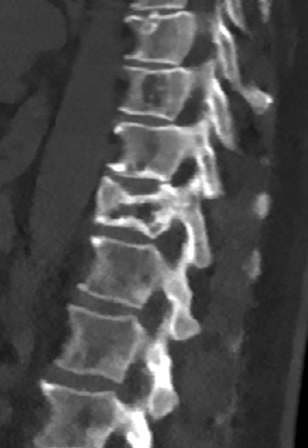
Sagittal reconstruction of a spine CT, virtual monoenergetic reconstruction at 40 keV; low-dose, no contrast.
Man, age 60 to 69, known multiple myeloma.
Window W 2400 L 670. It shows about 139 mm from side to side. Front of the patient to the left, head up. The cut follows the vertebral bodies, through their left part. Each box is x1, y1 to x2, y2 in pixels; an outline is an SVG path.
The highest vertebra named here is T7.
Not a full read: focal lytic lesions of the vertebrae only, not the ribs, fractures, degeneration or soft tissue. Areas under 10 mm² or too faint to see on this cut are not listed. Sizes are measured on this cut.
Levels shown: T7 to L2.
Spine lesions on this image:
15 mm osteolytic lesion, outline M148 75H154L156 77L163 76L165 78V81L160 82L154 87L159 98L158 106H154L149 101L145 102L143 98L142 85L147 80Z. 8 mm osteolytic lesion, at x1=136 y1=159 x2=150 y2=170. Osteolytic lesion, 8 mm, at x1=144 y1=135 x2=156 y2=153. 5 mm osteolytic lesion, at x1=110 y1=211 x2=120 y2=218. Osteolytic lesion, 8 mm, at x1=136 y1=204 x2=152 y2=218. Osteolytic lesion, 10 mm, at x1=84 y1=348 x2=101 y2=366. 12 mm osteolytic lesion, at x1=74 y1=405 x2=95 y2=430.
Summary: seven osteolytic lesions. The largest measures 15 mm.